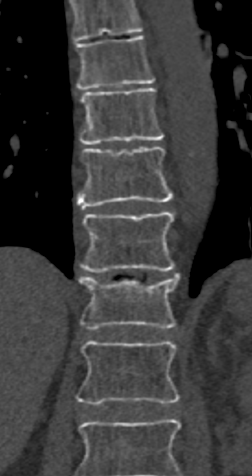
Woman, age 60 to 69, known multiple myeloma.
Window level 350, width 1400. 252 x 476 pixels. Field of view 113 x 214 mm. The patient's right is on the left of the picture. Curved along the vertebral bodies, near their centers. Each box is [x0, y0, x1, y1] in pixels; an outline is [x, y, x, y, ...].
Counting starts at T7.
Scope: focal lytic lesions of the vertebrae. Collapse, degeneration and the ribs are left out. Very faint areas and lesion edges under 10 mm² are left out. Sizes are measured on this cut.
Coronal reconstruction of a spine CT, conventional image; low-dose, no contrast.
Vertebrae in view: T7 to L2.
Spine lesions on this image:
[{"label": "focal lytic lesion", "size": "0.8 x 0.6 cm", "location": "in 2 parts (size of the first), [136, 176, 149, 194] and [138, 160, 146, 171]"},
{"label": "focal lytic lesion", "size": "0.5 x 0.3 cm", "location": "[124, 247, 131, 256]"},
{"label": "focal lytic lesion", "size": "1.0 x 0.6 cm", "location": "[150, 371, 164, 391]"}]